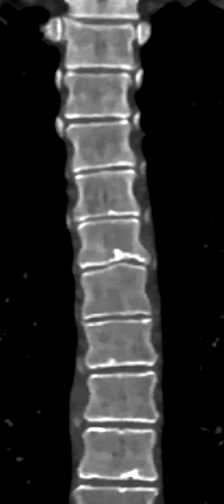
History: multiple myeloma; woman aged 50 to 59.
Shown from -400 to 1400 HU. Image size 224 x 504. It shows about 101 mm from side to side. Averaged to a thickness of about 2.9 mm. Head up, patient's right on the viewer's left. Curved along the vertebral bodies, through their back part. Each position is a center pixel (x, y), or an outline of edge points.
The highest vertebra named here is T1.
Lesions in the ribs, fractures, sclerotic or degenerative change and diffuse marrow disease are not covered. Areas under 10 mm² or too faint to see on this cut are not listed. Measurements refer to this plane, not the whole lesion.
Coronal CT reformat of the spine, 40 keV virtual monoenergetic image; non-contrast, dual-layer spectral CT.
The image shows T1 to T11.
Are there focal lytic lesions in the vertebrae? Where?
No lytic lesion was outlined on this cut.